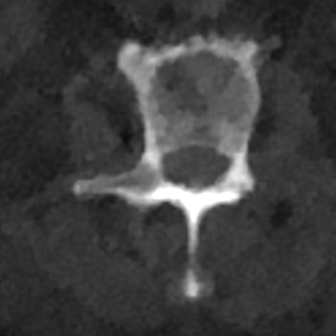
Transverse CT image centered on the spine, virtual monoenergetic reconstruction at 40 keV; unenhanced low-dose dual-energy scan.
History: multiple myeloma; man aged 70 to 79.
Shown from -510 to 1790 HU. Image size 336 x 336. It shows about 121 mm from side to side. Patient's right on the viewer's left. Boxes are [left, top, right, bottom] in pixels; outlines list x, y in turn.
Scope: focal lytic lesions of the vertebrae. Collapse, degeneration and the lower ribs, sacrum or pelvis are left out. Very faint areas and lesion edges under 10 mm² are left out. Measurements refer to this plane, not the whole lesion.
Lumbar spine.
Vertebra: [74, 36, 260, 298].
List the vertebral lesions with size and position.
- 1.1 x 1.0 cm focal osteolytic lesion, at [158, 61, 187, 91].